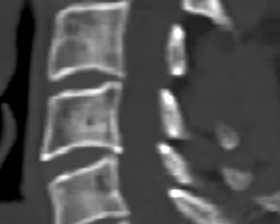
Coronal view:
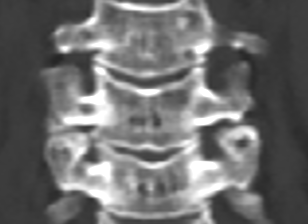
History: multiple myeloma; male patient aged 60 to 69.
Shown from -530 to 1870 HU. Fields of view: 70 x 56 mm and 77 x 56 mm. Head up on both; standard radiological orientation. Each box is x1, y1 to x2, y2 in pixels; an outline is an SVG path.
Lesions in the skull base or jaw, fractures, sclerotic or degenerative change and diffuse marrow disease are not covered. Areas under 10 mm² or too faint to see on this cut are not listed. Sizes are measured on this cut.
Sagittal and coronal CT close-ups of one vertebra, virtual monoenergetic reconstruction at 40 keV; non-contrast, dual-layer spectral CT.
Region: cervical spine.
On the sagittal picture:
1.2 x 0.4 cm lytic lesion, outline M67 102L72 105L68 120L63 124L62 144L51 147L54 138L52 127L62 118L56 112Z.
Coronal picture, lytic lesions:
Lytic lesion, 0.7 x 0.6 cm, outline M185 86L189 88L187 99L180 109L170 107L161 96L165 90Z.